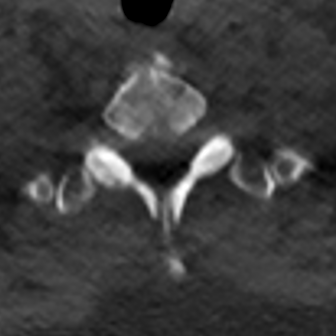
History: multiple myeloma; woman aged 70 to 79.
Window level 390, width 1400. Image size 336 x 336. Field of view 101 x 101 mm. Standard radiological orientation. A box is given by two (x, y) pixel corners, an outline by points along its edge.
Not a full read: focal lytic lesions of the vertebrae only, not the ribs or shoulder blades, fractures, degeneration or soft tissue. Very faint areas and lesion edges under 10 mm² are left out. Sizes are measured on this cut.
Axial CT of the spine, zoomed in, standard (polyenergetic) image; unenhanced low-dose dual-energy scan.
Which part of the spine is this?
Cervical and thoracic spine.
Levels in the slice: C7 and T1.
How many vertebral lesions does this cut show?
No lytic lesion is recorded on this cut.